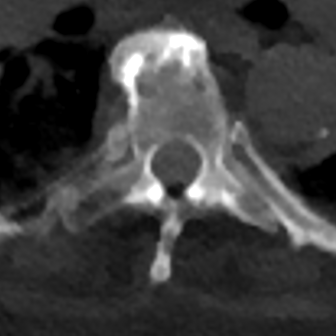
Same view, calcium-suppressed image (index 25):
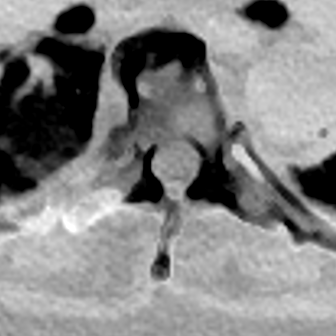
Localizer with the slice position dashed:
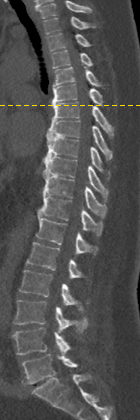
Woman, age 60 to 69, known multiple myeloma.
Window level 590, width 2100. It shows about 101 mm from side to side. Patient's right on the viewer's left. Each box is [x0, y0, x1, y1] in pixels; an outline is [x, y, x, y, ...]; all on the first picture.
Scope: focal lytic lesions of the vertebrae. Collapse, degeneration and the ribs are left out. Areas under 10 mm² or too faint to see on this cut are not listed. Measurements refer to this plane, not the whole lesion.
Top picture: spine CT, axial close-up, virtual monoenergetic reconstruction at 40 keV; unenhanced low-dose dual-energy scan.
Levels in the slice: T5 and T6.
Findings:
No lytic lesion was outlined on this cut.